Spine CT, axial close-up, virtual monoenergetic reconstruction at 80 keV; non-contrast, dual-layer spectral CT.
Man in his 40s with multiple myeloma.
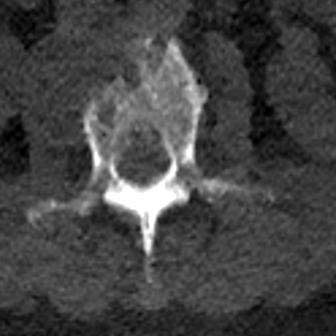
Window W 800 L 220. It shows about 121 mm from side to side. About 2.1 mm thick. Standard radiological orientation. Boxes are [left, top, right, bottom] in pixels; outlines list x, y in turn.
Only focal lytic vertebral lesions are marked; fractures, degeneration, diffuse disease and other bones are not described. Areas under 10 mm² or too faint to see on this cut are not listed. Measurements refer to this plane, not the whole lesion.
The slice lies in the lumbar spine.
The slice passes through L2.
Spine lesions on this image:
Focal osteolytic lesion, 20 x 14 mm, seen as 2 separate areas, of which the first was measured, outline [117, 55, 127, 56, 136, 65, 140, 82, 136, 89, 128, 89, 124, 79, 117, 76, 110, 83, 102, 86, 102, 98, 96, 100, 92, 96, 92, 83, 101, 71, 113, 67] and [97, 102, 115, 127].
Summary: one focal osteolytic lesion.